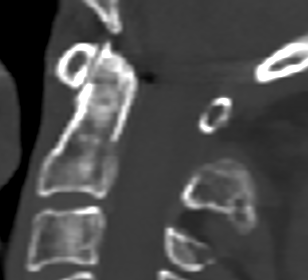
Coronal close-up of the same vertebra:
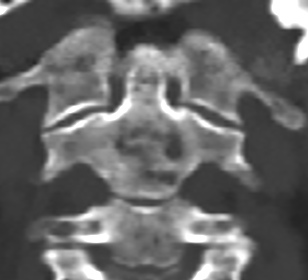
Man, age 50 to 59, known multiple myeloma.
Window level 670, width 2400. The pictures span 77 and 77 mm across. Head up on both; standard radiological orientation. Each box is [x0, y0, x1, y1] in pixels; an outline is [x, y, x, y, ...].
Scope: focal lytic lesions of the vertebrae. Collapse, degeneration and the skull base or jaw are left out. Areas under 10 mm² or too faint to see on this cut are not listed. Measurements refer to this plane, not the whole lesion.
Spine CT, one level in sagittal and coronal reformats, monoenergetic 40 keV image; low-dose technique without contrast.
Region: cervical spine.
Centered on C2. Also in view: C1, C3 and C4.
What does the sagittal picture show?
| Label | Size on this cut | Position |
|---|---|---|
| focal osteolytic lesion | 7 x 4 mm | [60, 139, 82, 162] |
| focal osteolytic lesion | 8 x 2 mm | [95, 149, 105, 178] |
| focal osteolytic lesion | 10 x 4 mm | [36, 223, 55, 260] |
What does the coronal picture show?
| Label | Size on this cut | Position |
|---|---|---|
| focal osteolytic lesion | 17 x 6 mm | in 2 parts (size of the first), outline [119, 139, 129, 149, 139, 149, 148, 156, 152, 171, 173, 174, 172, 183, 141, 177, 142, 157, 118, 149, 115, 144] and [166, 133, 180, 159] |